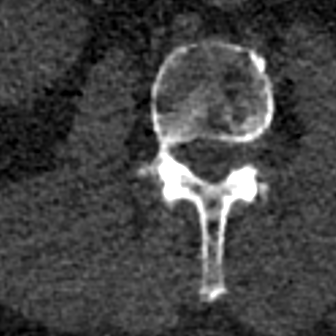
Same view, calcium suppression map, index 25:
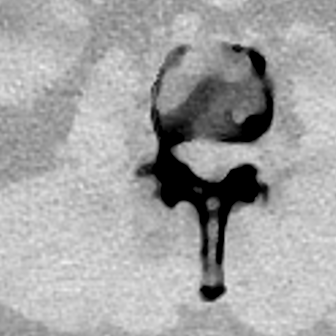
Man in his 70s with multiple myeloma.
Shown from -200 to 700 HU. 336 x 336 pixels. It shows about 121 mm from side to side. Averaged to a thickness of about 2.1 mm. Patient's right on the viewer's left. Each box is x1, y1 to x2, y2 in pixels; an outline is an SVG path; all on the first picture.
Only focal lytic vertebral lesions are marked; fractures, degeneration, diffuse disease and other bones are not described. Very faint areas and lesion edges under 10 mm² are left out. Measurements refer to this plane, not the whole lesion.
First image: axial CT of the spine, zoomed in, conventional reconstruction; unenhanced low-dose dual-energy scan.
Lumbar spine.
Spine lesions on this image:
| Label | Size on this cut | Position |
|---|---|---|
| focal osteolytic lesion | 8 by 6 mm | x1=156 y1=96 x2=176 y2=111 |
| focal osteolytic lesion | 8 by 6 mm | x1=224 y1=66 x2=245 y2=81 |
| focal osteolytic lesion | 4 by 4 mm | x1=227 y1=90 x2=237 y2=100 |
| focal osteolytic lesion | 5 by 3 mm | x1=233 y1=110 x2=242 y2=121 |